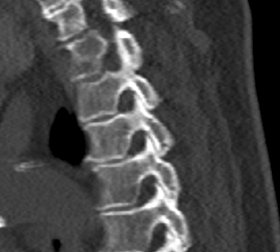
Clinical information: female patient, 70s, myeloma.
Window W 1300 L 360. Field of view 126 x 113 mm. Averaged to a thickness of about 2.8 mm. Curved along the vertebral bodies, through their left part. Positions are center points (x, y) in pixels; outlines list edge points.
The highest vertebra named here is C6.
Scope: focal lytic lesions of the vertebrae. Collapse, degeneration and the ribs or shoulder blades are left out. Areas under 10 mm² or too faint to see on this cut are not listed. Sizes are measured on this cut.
Sagittal CT reformat of the spine, standard (polyenergetic) image; low-dose technique without contrast.
Levels shown: C6 to T6.
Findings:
7 by 3 mm focal osteolytic lesion, at center (101, 138).
Total: one focal osteolytic lesion.